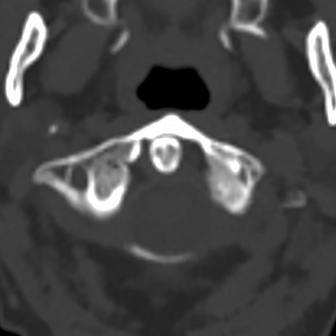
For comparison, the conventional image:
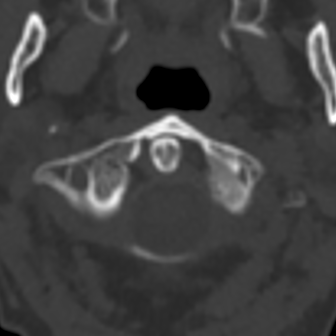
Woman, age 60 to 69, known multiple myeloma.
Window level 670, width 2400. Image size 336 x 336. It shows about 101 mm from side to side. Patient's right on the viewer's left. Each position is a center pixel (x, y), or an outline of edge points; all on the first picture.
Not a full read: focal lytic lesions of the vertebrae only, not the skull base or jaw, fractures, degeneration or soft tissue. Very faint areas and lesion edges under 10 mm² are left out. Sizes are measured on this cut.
First image: axial CT of the spine, zoomed in, monoenergetic 40 keV image; low-dose technique without contrast.
Levels in the slice: C1 and C2.
Spine lesions on this image:
No focal lytic lesion is marked on this image.